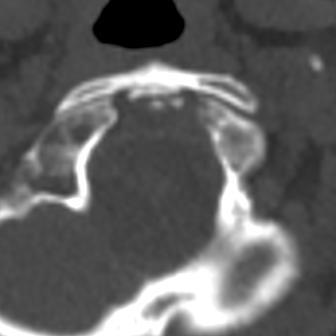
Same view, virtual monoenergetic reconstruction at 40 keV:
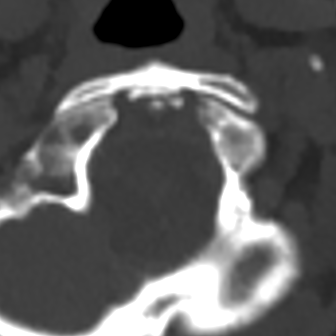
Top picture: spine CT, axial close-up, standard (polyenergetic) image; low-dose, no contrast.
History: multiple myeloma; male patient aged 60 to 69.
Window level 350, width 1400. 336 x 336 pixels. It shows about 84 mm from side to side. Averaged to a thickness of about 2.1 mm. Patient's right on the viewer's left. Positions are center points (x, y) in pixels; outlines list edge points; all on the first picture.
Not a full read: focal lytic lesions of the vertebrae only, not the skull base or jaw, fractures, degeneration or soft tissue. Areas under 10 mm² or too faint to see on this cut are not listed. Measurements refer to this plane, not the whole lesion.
The slice passes through C1.
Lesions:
No focal lytic lesion is marked on this image.